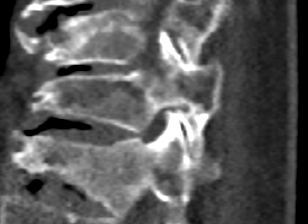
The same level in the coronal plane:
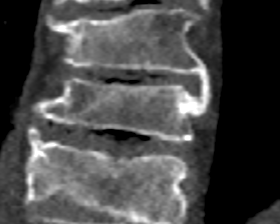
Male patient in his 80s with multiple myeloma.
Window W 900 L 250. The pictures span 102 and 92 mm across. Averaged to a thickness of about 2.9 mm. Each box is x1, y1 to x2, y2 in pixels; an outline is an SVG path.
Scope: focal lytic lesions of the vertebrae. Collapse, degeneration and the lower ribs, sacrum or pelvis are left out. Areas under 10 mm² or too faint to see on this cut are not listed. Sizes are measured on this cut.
Two enlarged CT reformats of a vertebra, sagittal then coronal, conventional image; low-dose, no contrast.
The pictures show the thoracic and lumbar spine.
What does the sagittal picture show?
Osteolytic lesion, 5 x 4 mm, at x1=52 y1=31 x2=67 y2=42. 27 x 9 mm osteolytic lesion, outline M95 79H102L108 83L130 81L141 90V97L136 98L125 89L116 87L108 96L88 99L90 104L87 107L75 102L65 106L61 104L64 92H81L85 81Z; attenuation near 60 HU. 5 x 4 mm osteolytic lesion, at x1=45 y1=152 x2=59 y2=164.
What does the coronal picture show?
10 x 5 mm osteolytic lesion, at x1=153 y1=13 x2=184 y2=30; attenuation near 20 HU. Osteolytic lesion, 10 x 8 mm, at x1=70 y1=84 x2=93 y2=112; attenuation near 70 HU.
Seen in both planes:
Sagittal x1=61 y1=79 x2=141 y2=107 matches coronal x1=70 y1=84 x2=93 y2=112; AP 27 mm, transverse 8 mm, craniocaudal 9 mm.